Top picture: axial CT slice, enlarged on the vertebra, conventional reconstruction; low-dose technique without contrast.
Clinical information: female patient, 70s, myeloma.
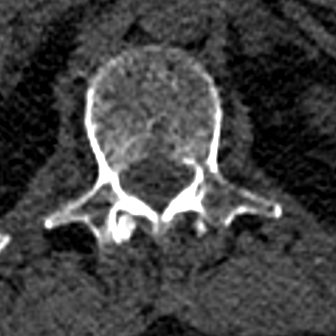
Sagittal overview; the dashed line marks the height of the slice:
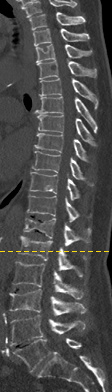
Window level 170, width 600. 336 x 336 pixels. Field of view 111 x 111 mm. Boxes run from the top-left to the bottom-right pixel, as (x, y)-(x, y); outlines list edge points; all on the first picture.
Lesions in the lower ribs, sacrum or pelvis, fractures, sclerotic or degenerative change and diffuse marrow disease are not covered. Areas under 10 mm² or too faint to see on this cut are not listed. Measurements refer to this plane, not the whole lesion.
The slice cuts parts of T12 and L1.
Lesions:
[{"label": "focal osteolytic lesion", "size": "10 mm", "location": "(80, 200)-(108, 225)"},
{"label": "focal osteolytic lesion", "size": "17 mm", "location": "outline (167, 61) (172, 63) (180, 61) (183, 69) (189, 70) (190, 79) (201, 77) (204, 95) (198, 95) (193, 90) (190, 95) (184, 97) (180, 94) (174, 98) (178, 90) (178, 68) (174, 66) (168, 70)"}]